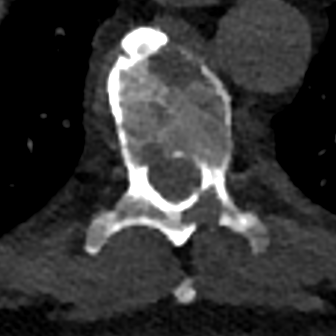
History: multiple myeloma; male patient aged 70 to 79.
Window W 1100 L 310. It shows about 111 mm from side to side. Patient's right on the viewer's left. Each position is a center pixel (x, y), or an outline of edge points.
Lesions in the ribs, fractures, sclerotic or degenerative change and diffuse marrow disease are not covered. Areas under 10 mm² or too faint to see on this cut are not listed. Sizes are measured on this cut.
Axial CT slice, enlarged on the vertebra, 40 keV virtual monoenergetic image; non-contrast, dual-layer spectral CT.
Thoracic spine.
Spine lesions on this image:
8 x 6 mm focal osteolytic lesion, at center (151, 152). Focal osteolytic lesion, 20 x 12 mm, at center (175, 67). Focal osteolytic lesion, 7 x 4 mm, at center (161, 114).
In all, three focal osteolytic lesions on this image. The largest measures 20 x 12 mm.